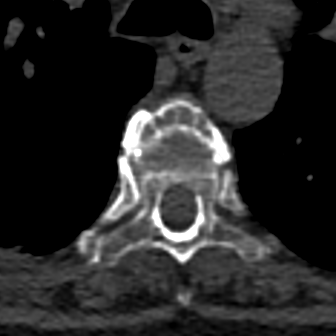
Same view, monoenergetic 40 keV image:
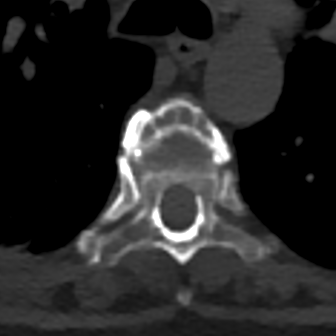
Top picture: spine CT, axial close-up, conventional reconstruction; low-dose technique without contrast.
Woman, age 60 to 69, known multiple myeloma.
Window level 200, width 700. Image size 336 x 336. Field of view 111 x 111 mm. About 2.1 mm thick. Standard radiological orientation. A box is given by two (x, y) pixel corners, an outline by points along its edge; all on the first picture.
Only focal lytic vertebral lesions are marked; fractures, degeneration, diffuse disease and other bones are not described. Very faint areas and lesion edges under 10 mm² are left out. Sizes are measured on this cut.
Thoracic spine.
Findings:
Focal lytic lesion, 7 by 4 mm, seen as 2 separate areas, of which the first was measured, (155, 113)-(174, 126) and (178, 108)-(191, 123).
Total: one focal lytic lesion.